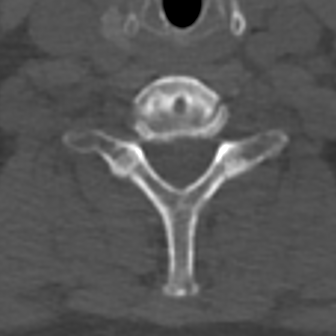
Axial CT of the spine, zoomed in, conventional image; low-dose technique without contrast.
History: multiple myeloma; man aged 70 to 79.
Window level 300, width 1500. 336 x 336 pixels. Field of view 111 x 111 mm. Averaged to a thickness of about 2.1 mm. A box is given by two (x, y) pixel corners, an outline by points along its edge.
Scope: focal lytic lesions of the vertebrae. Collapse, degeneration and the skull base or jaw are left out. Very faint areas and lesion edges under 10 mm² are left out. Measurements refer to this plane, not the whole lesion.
Region: cervical spine.
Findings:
No lytic lesion is recorded on this cut.